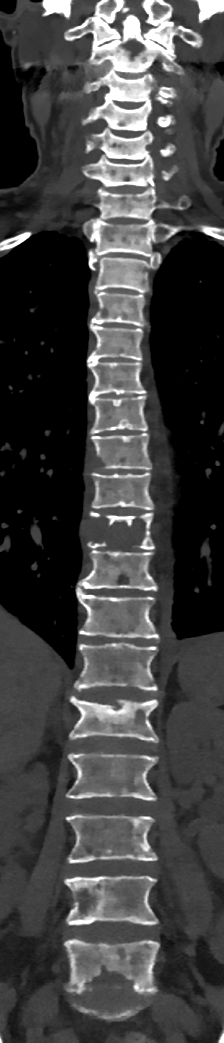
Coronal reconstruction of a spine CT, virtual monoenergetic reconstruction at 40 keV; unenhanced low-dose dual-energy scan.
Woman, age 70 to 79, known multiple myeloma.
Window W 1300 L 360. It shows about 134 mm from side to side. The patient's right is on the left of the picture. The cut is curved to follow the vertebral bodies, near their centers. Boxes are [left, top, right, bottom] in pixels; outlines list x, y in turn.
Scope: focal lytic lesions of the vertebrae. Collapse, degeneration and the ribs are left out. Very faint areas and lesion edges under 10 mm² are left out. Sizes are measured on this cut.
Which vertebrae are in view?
Levels shown: C1 to L5.
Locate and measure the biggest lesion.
Focal osteolytic lesion, 34 by 18 mm, outline [100, 516, 106, 517, 109, 525, 112, 525, 115, 521, 123, 521, 128, 526, 133, 523, 134, 518, 138, 517, 145, 523, 145, 537, 139, 545, 108, 544, 105, 541, 93, 542, 95, 519].
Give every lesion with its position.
Focal osteolytic lesion, 15 by 11 mm, at [120, 39, 144, 57].
Focal osteolytic lesion, 5 by 4 mm, at [123, 175, 129, 181].
Focal osteolytic lesion, 10 by 8 mm, at [103, 227, 115, 240].
Focal osteolytic lesion, 6 by 5 mm, at [100, 308, 107, 317].
Focal osteolytic lesion, 7 by 5 mm, at [95, 457, 105, 467].
Focal osteolytic lesion, 4 by 3 mm, at [100, 491, 106, 496].
Focal osteolytic lesion, 34 by 18 mm, outline [100, 516, 106, 517, 109, 525, 112, 525, 115, 521, 123, 521, 128, 526, 133, 523, 134, 518, 138, 517, 145, 523, 145, 537, 139, 545, 108, 544, 105, 541, 93, 542, 95, 519].
Focal osteolytic lesion, 8 by 3 mm, at [103, 555, 114, 564].
Focal osteolytic lesion, 8 by 6 mm, at [117, 574, 128, 584].
Focal osteolytic lesion, 10 by 9 mm, at [108, 659, 123, 674].
Focal osteolytic lesion, 10 by 7 mm, at [134, 710, 145, 724].
Focal osteolytic lesion, 6 by 3 mm, at [85, 846, 91, 852].
Focal osteolytic lesion, 16 by 10 mm, at [79, 889, 95, 914].
Focal osteolytic lesion, 22 by 11 mm, outline [102, 965, 108, 971, 115, 971, 123, 975, 128, 981, 121, 983, 95, 981, 92, 978, 99, 975, 102, 972].
Focal osteolytic lesion, 12 by 7 mm, seen as 2 separate areas, of which the first was measured, [131, 952, 148, 964] and [118, 952, 125, 959].